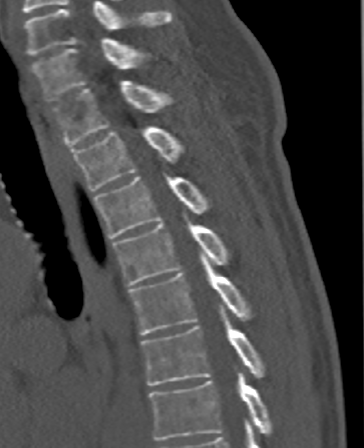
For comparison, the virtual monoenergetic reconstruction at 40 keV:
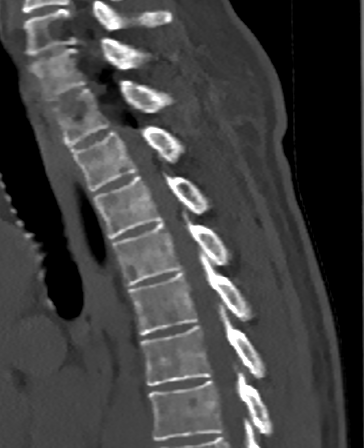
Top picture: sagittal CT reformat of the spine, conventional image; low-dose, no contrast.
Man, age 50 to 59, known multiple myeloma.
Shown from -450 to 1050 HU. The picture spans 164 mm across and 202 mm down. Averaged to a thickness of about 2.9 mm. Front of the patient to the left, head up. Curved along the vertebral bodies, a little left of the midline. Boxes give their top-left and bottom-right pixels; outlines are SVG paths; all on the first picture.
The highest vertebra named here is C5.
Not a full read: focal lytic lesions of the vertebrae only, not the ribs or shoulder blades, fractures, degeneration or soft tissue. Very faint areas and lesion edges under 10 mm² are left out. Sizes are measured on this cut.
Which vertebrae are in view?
Levels shown: C5 to T8.
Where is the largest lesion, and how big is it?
1.8 x 1.0 cm focal lytic lesion, outline M58 19H66L69 21L72 36L66 40L50 39L43 46L37 45V33L42 32L43 35L48 38L50 36L48 25L51 21Z.
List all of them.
1.8 x 1.0 cm focal lytic lesion, outline M58 19H66L69 21L72 36L66 40L50 39L43 46L37 45V33L42 32L43 35L48 38L50 36L48 25L51 21Z.
0.9 x 0.4 cm focal lytic lesion, at x1=70 y1=53 x2=81 y2=70.
0.7 x 0.5 cm focal lytic lesion, at x1=72 y1=111 x2=84 y2=124.
0.7 x 0.4 cm focal lytic lesion, at x1=126 y1=266 x2=136 y2=280.
0.7 x 0.6 cm focal lytic lesion, at x1=165 y1=310 x2=177 y2=323.
0.6 x 0.4 cm focal lytic lesion, at x1=158 y1=404 x2=167 y2=413.